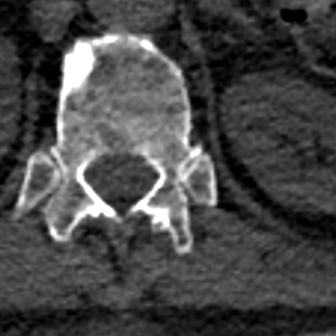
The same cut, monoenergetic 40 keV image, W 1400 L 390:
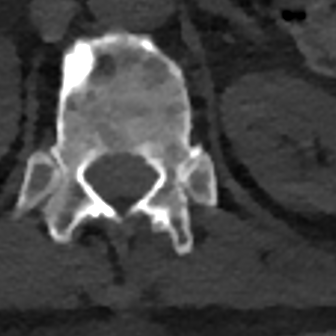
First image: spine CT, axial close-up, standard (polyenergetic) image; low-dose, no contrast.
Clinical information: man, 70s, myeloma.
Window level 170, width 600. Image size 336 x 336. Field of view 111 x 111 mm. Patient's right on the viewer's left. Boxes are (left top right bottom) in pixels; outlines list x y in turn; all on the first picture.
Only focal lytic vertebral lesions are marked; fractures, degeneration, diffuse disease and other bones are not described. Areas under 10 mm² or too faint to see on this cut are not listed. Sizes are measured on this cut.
The slice lies in the thoracic spine.
Vertebra: (42 34 192 252).
Findings:
| Label | Size on this cut | Position |
|---|---|---|
| focal osteolytic lesion | 7 mm | (57 211 71 228) |
| focal osteolytic lesion | 10 mm, attenuation near 40 HU | outline (99 55 111 57 115 65 113 76 91 77 98 65) |